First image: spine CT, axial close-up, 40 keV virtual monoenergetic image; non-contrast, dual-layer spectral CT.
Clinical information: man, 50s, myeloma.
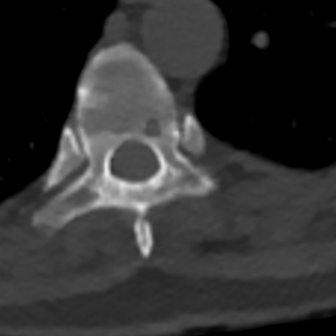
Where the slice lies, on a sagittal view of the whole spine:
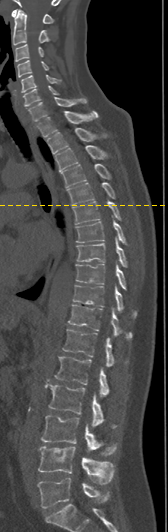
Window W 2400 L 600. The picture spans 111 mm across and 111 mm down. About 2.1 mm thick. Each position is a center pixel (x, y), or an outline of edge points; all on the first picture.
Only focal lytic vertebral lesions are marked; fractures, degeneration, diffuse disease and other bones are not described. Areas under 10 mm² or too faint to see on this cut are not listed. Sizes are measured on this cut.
Levels in the slice: T5 and T6.
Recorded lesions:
Focal osteolytic lesion, 7 by 5 mm, at center (151, 127).
Total: one focal osteolytic lesion.